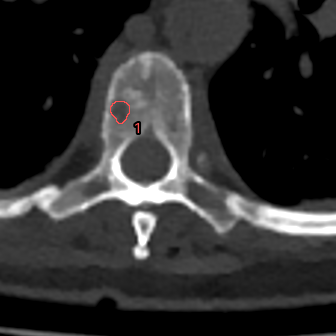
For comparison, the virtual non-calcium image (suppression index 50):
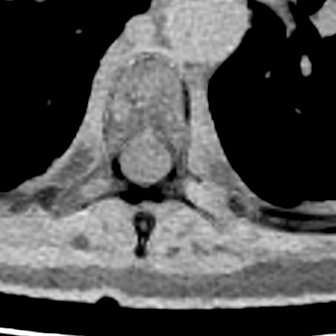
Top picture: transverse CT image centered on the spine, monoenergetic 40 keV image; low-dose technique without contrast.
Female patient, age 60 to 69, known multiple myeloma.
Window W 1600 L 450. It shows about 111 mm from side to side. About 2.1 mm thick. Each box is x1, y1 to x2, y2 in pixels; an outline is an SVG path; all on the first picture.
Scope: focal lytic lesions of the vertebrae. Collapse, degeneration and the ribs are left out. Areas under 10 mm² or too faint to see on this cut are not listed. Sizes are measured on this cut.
Region: thoracic spine.
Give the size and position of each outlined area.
1. 7 x 6 mm osteolytic lesion, at x1=111 y1=102 x2=128 y2=122.